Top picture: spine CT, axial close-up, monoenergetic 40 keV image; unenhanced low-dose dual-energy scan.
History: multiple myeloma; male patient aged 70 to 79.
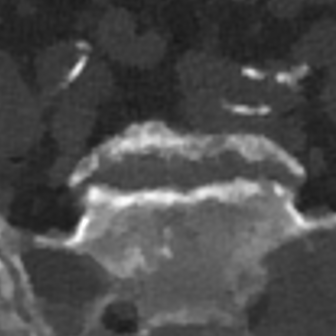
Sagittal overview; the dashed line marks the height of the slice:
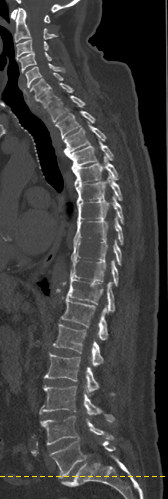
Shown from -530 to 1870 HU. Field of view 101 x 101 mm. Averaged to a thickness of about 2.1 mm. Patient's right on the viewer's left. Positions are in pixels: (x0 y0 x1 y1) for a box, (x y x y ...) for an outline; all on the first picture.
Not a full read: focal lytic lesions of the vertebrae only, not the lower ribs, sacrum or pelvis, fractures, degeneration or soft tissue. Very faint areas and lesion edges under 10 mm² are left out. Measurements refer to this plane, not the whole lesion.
This is L5.
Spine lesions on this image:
No lytic lesion was outlined on this cut.